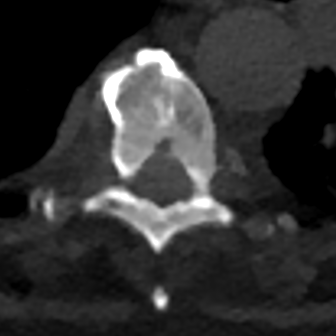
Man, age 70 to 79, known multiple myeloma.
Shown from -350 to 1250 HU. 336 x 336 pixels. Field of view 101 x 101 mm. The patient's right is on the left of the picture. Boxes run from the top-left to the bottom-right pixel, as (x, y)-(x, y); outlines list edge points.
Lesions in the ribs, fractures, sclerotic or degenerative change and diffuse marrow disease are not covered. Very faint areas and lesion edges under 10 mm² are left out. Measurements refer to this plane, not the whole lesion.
Axial CT of the spine, zoomed in, monoenergetic 40 keV image; low-dose, no contrast.
Region: thoracic spine.
The vertebra's cross-section is at (44, 49)-(269, 248).
Findings:
[{"label": "lytic lesion", "size": "1.1 x 0.7 cm", "location": "(177, 104)-(202, 138)"}]